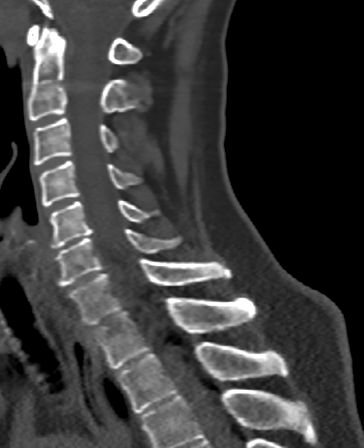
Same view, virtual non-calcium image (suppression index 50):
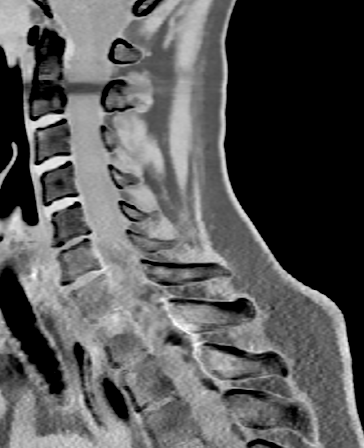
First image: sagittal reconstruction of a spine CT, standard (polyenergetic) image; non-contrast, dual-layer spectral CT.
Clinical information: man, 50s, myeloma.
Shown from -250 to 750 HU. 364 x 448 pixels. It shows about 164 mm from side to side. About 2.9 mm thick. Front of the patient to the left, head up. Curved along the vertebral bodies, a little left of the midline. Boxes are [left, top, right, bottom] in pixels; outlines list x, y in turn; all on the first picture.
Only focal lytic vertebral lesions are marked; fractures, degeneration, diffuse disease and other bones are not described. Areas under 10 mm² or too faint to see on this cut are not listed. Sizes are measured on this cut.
The image shows C1 to T4.
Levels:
C1: [27, 24, 141, 63]
C2: [27, 29, 135, 119]
C3: [34, 118, 117, 163]
C4: [40, 161, 139, 204]
C5: [51, 200, 150, 247]
C6: [56, 229, 180, 285]
C7: [69, 259, 230, 323]
T1: [95, 298, 256, 367]
T2: [118, 342, 287, 411]
T3: [141, 389, 315, 447]
T4: [194, 438, 281, 447]
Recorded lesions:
Focal osteolytic lesion, 8 x 4 mm, at [41, 70, 57, 79]. 10 x 8 mm focal osteolytic lesion, at [101, 316, 122, 335]; attenuation near 90 HU.
Total: two focal osteolytic lesions.